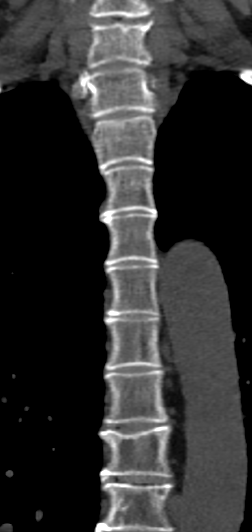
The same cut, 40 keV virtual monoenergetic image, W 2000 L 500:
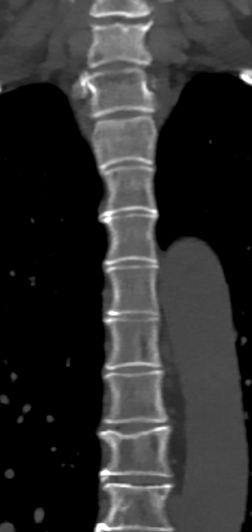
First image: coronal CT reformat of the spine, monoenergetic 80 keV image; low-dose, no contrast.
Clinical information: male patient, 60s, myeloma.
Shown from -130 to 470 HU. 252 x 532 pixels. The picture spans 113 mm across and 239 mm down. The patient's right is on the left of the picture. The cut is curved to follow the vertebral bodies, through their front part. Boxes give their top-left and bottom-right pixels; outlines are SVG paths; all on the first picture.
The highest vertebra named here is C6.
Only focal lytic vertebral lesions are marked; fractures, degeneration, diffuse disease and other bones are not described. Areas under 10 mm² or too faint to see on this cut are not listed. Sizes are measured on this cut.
Vertebrae in view: C6 to T9.
Recorded lesions:
| Finding | Size | Location |
|---|---|---|
| focal lytic lesion | 16 x 6 mm | x1=96 y1=74 x2=130 y2=86 |
| focal lytic lesion | 11 x 3 mm | x1=140 y1=336 x2=147 y2=359 |
| focal lytic lesion | 13 x 7 mm | x1=120 y1=440 x2=134 y2=467 |
| focal lytic lesion | 9 x 4 mm | x1=137 y1=501 x2=147 y2=519 |